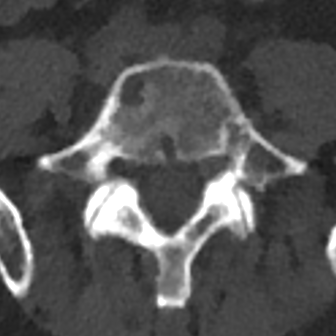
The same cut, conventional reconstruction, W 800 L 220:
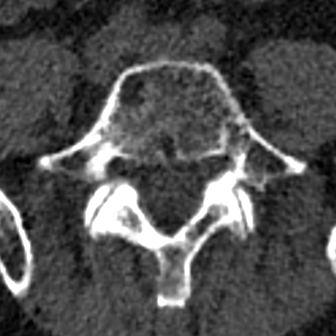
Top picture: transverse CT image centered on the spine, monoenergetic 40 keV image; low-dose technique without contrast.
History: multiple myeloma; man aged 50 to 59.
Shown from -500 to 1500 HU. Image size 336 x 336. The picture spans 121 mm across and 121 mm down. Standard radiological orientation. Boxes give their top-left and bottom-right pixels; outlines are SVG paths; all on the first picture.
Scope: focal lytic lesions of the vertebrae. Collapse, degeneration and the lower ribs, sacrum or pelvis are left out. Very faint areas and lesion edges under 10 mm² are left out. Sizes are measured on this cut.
The slice lies in the lumbar spine.
The vertebra's cross-section is at x1=38 y1=59 x2=305 y2=307.
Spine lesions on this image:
| Label | Size on this cut | Position |
|---|---|---|
| focal lytic lesion | 17 mm | x1=120 y1=72 x2=158 y2=104 |
| focal lytic lesion | 10 mm | x1=160 y1=135 x2=176 y2=161 |